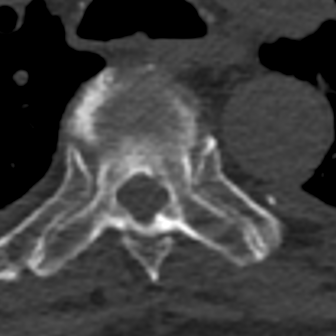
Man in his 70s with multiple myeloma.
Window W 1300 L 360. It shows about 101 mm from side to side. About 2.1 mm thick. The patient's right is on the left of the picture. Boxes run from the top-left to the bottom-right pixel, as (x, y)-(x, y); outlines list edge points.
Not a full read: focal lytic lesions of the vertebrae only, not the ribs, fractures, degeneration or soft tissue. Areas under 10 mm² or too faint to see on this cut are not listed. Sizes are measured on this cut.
Transverse CT image centered on the spine, standard (polyenergetic) image; low-dose, no contrast.
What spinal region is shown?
Thoracic spine.
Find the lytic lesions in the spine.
No focal lytic lesion is marked on this image.